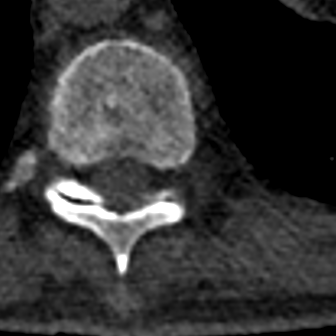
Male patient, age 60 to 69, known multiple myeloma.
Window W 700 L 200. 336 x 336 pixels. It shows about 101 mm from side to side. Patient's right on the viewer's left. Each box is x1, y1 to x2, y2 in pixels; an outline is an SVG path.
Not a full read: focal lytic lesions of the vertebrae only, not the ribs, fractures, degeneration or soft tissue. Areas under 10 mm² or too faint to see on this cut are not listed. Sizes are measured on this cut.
Transverse CT image centered on the spine, standard (polyenergetic) image; low-dose technique without contrast.
Thoracic spine.
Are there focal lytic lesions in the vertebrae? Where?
Lytic lesion, 12 by 8 mm, outline M169 77L174 80V99L166 100L161 97L158 102L164 109L153 113L146 102L143 90L154 85L163 88Z.
Total: one lytic lesion.